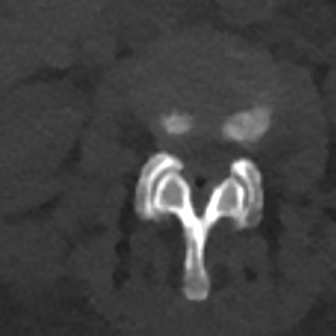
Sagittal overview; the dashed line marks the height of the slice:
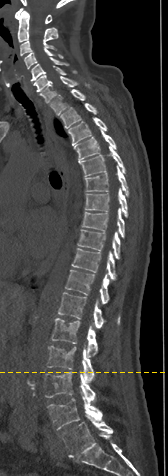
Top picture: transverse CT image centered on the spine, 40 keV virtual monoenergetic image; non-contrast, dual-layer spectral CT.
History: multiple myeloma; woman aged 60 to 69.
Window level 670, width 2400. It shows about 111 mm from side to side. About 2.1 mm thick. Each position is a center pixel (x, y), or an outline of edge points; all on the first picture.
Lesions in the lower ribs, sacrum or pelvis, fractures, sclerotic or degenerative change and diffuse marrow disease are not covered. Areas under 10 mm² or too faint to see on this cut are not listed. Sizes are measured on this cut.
Levels in the slice: L2 and L3.
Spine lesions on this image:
No focal lytic lesion is marked on this image.